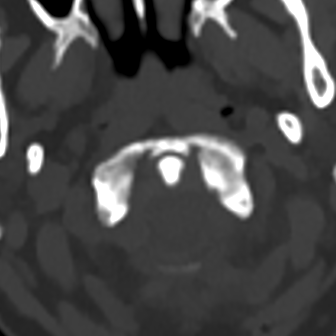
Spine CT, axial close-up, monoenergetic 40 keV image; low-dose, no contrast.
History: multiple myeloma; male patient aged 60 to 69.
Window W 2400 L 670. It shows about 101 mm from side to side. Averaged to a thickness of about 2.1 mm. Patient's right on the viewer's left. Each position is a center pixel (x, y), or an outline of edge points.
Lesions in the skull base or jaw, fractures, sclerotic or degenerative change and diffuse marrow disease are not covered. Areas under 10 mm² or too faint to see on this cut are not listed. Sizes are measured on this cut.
The slice cuts parts of C1 and C2.
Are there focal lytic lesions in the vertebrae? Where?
No lytic lesion is recorded on this cut.